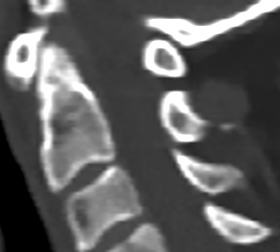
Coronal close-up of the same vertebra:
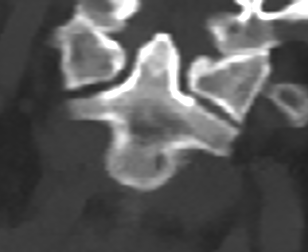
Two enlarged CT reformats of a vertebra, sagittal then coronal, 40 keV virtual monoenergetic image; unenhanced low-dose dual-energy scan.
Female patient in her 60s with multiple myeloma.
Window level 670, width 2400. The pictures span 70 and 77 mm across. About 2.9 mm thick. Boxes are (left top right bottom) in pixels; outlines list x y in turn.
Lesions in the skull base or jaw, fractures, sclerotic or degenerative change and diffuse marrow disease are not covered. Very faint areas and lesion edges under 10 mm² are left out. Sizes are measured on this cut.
Cervical spine.
Centered on C2. Neighbors in view: C1, C3 and C4.
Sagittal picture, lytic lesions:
[{"label": "osteolytic lesion", "size": "0.5 x 0.4 cm", "location": "(52 118 70 135)"},
{"label": "osteolytic lesion", "size": "0.5 x 0.3 cm", "location": "(76 209 88 227)"}]
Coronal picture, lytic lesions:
[{"label": "osteolytic lesion", "size": "1.4 x 0.6 cm", "location": "outline (159 115 180 120 182 127 170 138 142 138 129 132 130 120 157 127 159 123 156 118)"}]
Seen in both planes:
The lesion at (52 118 70 135) (sagittal) is the one at (129 115 182 138) (coronal).